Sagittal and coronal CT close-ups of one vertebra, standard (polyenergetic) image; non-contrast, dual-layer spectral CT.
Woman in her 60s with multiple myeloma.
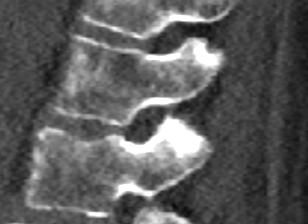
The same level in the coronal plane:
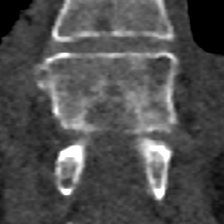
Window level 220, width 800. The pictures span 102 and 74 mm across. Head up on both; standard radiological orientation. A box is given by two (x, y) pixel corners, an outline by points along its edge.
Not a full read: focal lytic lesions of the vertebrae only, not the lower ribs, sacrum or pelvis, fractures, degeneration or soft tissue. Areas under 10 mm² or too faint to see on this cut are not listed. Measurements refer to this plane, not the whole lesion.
The pictures show the thoracic and lumbar spine.
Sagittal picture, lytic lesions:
- Focal osteolytic lesion, 15 by 9 mm, at (110, 54)-(147, 86).
- Focal osteolytic lesion, 7 by 3 mm, at (48, 158)-(59, 178).
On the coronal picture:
Focal osteolytic lesion, 4 by 3 mm, at (96, 20)-(107, 29).
Focal osteolytic lesion, 10 by 7 mm, at (147, 57)-(169, 84).
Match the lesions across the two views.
Sagittal (110, 54)-(147, 86) matches coronal (147, 57)-(169, 84); AP 12 mm, transverse 7 mm, craniocaudal 11 mm.